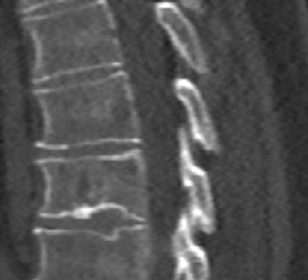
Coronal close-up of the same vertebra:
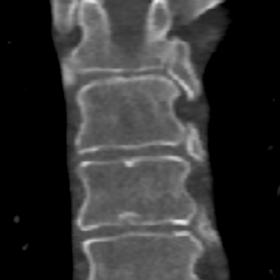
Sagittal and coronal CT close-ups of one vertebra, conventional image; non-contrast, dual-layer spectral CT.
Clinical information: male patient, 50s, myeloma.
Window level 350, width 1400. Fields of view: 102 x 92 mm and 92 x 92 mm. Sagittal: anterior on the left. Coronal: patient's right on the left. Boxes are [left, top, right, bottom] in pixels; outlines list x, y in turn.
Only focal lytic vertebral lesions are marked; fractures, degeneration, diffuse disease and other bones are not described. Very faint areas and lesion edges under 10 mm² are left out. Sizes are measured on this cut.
Region: thoracic spine.
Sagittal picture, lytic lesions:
Focal lytic lesion, 0.6 x 0.5 cm, at [113, 104, 129, 121]. Focal lytic lesion, 1.0 x 0.4 cm, at [77, 173, 88, 201].
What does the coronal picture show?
0.6 x 0.4 cm focal lytic lesion, at [119, 112, 132, 128].
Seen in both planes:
The lesion at [113, 104, 129, 121] (sagittal) is the one at [119, 112, 132, 128] (coronal): 5 mm front to back, 4 mm side to side, 6 mm tall.